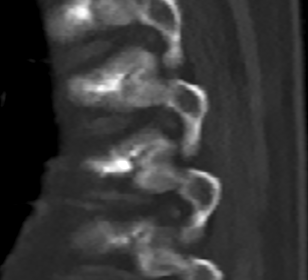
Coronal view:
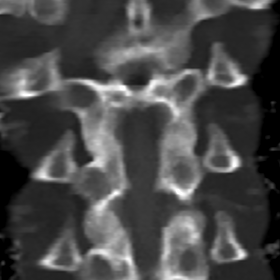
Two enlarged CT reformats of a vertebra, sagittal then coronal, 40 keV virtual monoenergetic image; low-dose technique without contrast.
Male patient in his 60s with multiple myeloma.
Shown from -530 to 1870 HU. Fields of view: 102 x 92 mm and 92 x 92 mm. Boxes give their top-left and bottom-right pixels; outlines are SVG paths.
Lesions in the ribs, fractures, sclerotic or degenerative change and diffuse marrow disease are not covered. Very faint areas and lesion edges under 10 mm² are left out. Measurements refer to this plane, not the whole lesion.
The pictures show the thoracic spine.
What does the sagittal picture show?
Osteolytic lesion, 6 x 4 mm, at x1=154 y1=8 x2=170 y2=20. 6 x 5 mm osteolytic lesion, at x1=178 y1=90 x2=194 y2=105.
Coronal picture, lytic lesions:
Osteolytic lesion, 9 x 5 mm, at x1=70 y1=85 x2=92 y2=101. 4 x 4 mm osteolytic lesion, at x1=182 y1=79 x2=193 y2=90. Osteolytic lesion, 6 x 4 mm, at x1=182 y1=251 x2=193 y2=270.
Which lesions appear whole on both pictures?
The lesion at x1=178 y1=90 x2=194 y2=105 (sagittal) is the one at x1=70 y1=85 x2=92 y2=101 (coronal): 5 mm front to back, 7 mm side to side, 5 mm tall.